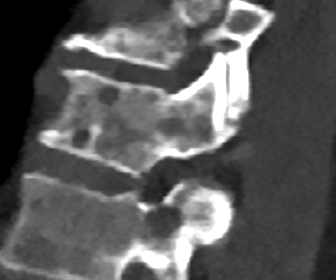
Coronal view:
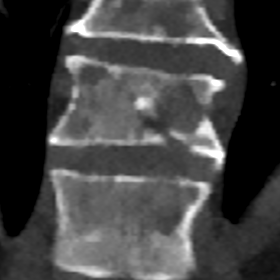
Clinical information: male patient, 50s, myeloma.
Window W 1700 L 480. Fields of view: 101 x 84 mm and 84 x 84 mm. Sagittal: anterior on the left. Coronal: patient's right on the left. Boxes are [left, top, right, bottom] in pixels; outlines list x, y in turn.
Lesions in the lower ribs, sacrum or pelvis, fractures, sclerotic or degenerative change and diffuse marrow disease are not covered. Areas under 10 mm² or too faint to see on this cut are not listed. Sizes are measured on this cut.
Two enlarged CT reformats of a vertebra, sagittal then coronal, monoenergetic 40 keV image; low-dose technique without contrast.
Region: thoracic and lumbar spine.
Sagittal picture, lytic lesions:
- 13 x 11 mm osteolytic lesion, in 2 parts (size of the first), outline [110, 112, 120, 113, 126, 125, 139, 135, 127, 145, 125, 153, 101, 151, 98, 147, 99, 141, 107, 136, 119, 135, 120, 131, 115, 123, 109, 127, 104, 126, 105, 120, 110, 118] and [70, 117, 88, 147].
- 6 x 6 mm osteolytic lesion, at [98, 86, 117, 104].
- 12 x 9 mm osteolytic lesion, at [144, 206, 179, 237].
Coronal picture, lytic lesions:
- 13 x 11 mm osteolytic lesion, in 2 parts (size of the first), [150, 1, 192, 37] and outline [121, 0, 140, 0, 140, 6, 131, 19, 125, 13, 121, 13, 120, 19, 125, 22, 113, 25, 111, 21, 116, 14, 121, 13].
- 7 x 6 mm osteolytic lesion, in 2 parts (size of the first), [69, 114, 90, 134] and [76, 95, 100, 107].
- 10 x 6 mm osteolytic lesion, at [79, 66, 110, 85].
- 20 x 15 mm osteolytic lesion, at [137, 81, 205, 134].
- 10 x 8 mm osteolytic lesion, at [153, 208, 182, 235].
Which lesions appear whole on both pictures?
The lesion at [98, 86, 117, 104] (sagittal) is the one at [79, 66, 110, 85] (coronal): 6 mm front to back, 9 mm side to side, 6 mm tall.